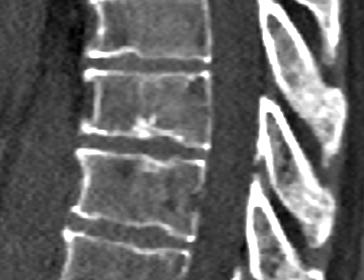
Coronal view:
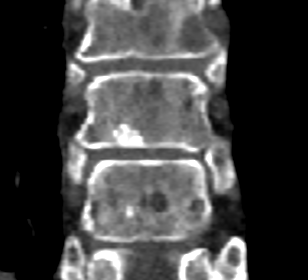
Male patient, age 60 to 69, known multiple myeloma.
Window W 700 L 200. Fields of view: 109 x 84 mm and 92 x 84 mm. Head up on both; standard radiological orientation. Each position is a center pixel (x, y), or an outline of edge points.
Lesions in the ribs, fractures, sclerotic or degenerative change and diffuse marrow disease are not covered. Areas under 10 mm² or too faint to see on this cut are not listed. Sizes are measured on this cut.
Two enlarged CT reformats of a vertebra, sagittal then coronal, conventional reconstruction; non-contrast, dual-layer spectral CT.
Region: thoracic spine.
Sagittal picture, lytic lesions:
Lytic lesion, 5 by 5 mm, at center (118, 37). 6 by 3 mm lytic lesion, at center (199, 35). 6 by 5 mm lytic lesion, at center (196, 88).
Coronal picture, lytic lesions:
Lytic lesion, 11 by 8 mm, at center (194, 33); about 60 HU inside. 5 by 4 mm lytic lesion, at center (155, 86).
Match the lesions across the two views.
The lesion at center (196, 88) (sagittal) is the one at center (155, 86) (coronal): 5 mm front to back, 4 mm side to side, 6 mm tall.